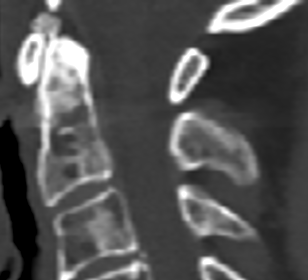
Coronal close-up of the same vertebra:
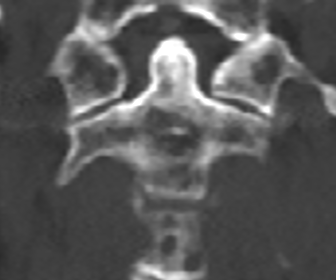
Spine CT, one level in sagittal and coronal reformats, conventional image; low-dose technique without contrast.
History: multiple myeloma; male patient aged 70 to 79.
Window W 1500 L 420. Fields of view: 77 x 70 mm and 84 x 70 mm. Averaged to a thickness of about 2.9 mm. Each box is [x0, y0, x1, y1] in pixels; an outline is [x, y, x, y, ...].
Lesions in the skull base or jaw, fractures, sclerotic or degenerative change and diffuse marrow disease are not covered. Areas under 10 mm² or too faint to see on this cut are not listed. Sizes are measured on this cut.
Region: cervical spine.
Centered on C2. Neighbors in view: C1, C3 and C4.
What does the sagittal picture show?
8 by 6 mm focal lytic lesion, in 2 parts (size of the first), [49, 131, 75, 155] and [61, 106, 87, 125]. 8 by 7 mm focal lytic lesion, at [65, 238, 95, 264]. 5 by 3 mm focal lytic lesion, at [105, 197, 122, 215].
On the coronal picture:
Focal lytic lesion, 6 by 4 mm, at [109, 127, 132, 141]. Focal lytic lesion, 16 by 10 mm, at [145, 108, 199, 155]; about 70 HU inside. Focal lytic lesion, 5 by 4 mm, at [224, 127, 242, 141].